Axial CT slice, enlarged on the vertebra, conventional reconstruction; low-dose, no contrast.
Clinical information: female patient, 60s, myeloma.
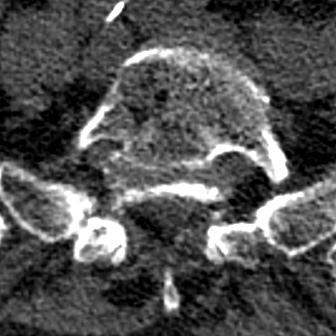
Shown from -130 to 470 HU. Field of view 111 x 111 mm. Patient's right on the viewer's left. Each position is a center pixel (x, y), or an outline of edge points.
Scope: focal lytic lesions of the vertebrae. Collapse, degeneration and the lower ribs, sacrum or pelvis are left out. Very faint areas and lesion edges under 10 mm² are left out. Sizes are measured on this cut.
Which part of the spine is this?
Region: lumbar spine.
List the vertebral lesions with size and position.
9 x 6 mm osteolytic lesion, outline (131, 106) (147, 107) (148, 119) (139, 128) (132, 127) (134, 115) (129, 109).